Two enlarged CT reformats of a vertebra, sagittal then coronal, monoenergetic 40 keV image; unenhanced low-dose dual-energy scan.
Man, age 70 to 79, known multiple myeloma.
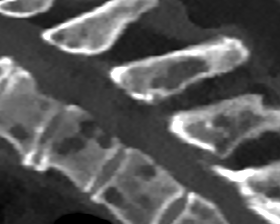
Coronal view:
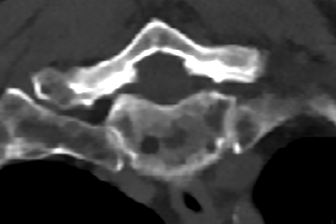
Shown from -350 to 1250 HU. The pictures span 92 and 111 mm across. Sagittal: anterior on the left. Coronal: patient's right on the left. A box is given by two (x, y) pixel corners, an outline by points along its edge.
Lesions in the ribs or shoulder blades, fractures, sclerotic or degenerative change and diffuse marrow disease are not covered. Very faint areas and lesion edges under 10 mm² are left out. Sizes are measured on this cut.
Region: cervical and thoracic spine.
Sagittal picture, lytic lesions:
Osteolytic lesion, 6 mm, at (11, 123)-(27, 140). Osteolytic lesion, 18 mm, outline (85, 120) (95, 122) (93, 133) (96, 137) (105, 133) (109, 134) (110, 145) (104, 148) (100, 146) (95, 137) (89, 137) (78, 151) (70, 150) (65, 154) (59, 153) (58, 148) (61, 144) (76, 135) (80, 130) (79, 122). Osteolytic lesion, 7 mm, seen as 2 separate areas, of which the first was measured, (105, 187)-(122, 206) and (135, 194)-(152, 208). Osteolytic lesion, 7 mm, at (135, 165)-(155, 180).
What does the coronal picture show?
Osteolytic lesion, 7 mm, at (118, 118)-(131, 136). 16 mm osteolytic lesion, outline (179, 129) (187, 134) (182, 145) (168, 147) (161, 143) (156, 152) (143, 153) (141, 151) (141, 141) (145, 136) (164, 139). 18 mm osteolytic lesion, outline (221, 100) (226, 102) (223, 126) (218, 132) (212, 134) (214, 150) (210, 151) (206, 147) (209, 127) (203, 116) (210, 107) (216, 106).
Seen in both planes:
Sagittal (58, 120)-(110, 154) matches coronal (141, 129)-(187, 153).